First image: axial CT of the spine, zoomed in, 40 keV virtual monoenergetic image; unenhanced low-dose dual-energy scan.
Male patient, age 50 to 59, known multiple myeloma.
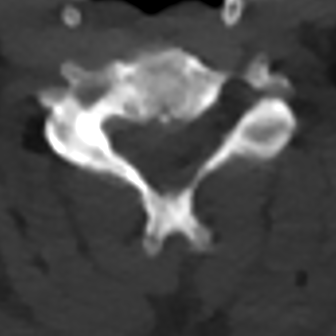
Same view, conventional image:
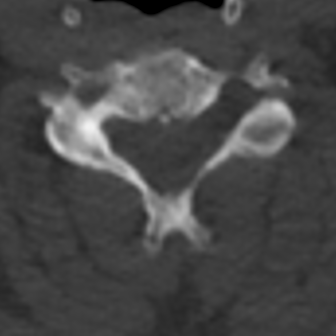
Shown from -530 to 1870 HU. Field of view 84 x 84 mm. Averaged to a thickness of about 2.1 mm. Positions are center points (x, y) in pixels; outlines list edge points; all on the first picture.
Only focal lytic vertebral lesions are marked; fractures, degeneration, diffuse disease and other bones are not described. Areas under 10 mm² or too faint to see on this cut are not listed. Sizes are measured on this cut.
Cervical spine.
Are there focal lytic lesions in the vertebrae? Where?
No lytic lesion is recorded on this cut.